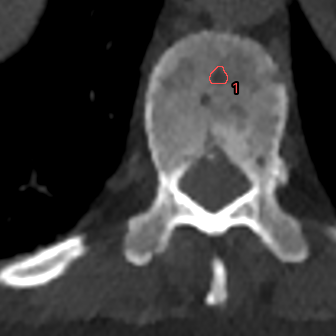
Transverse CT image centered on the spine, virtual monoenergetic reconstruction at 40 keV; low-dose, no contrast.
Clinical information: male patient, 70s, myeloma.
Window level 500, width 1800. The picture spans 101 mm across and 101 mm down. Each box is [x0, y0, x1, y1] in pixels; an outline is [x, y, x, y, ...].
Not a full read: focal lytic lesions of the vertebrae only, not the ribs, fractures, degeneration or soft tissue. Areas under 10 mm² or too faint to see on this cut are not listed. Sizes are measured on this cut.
The slice lies in the thoracic spine.
The slice cuts parts of T9 and T10.
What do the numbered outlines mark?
1. 5 x 5 mm osteolytic lesion, at [210, 67, 226, 82].